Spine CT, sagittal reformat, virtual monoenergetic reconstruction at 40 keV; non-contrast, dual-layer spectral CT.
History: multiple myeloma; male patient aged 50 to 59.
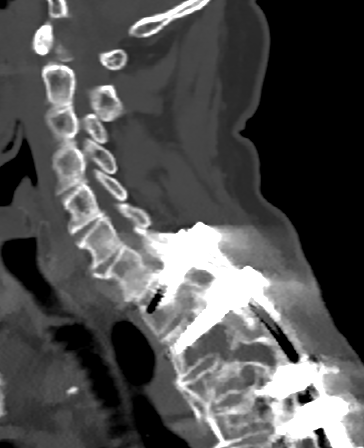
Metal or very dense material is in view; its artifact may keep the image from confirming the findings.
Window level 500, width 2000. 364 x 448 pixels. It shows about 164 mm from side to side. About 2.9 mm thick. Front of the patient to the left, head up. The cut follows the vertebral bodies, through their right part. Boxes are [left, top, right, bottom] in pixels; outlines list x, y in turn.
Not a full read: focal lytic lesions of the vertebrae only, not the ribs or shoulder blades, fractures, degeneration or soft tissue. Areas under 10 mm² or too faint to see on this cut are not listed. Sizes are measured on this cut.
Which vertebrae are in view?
Vertebrae in view: C1 to T5.
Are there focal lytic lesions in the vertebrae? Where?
Focal osteolytic lesion, 7 x 3 mm, at [51, 75, 58, 90].
Focal osteolytic lesion, 6 x 5 mm, at [114, 263, 125, 275].
Focal osteolytic lesion, 8 x 6 mm, at [153, 310, 165, 326].